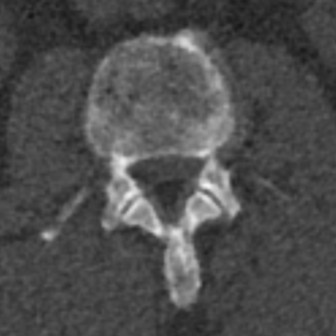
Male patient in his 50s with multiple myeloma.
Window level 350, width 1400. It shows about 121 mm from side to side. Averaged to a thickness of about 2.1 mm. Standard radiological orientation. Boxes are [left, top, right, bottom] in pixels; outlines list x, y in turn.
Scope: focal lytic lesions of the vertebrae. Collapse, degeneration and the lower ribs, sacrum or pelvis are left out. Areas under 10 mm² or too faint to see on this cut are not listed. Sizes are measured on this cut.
Axial CT of the spine, zoomed in, conventional image; low-dose technique without contrast.
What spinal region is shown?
Lumbar spine.
The vertebra's cross-section is at [42, 29, 239, 240].
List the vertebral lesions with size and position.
- 15 x 8 mm focal lytic lesion, in 2 parts (size of the first), outline [111, 70, 117, 74, 114, 80, 114, 89, 117, 93, 117, 98, 113, 100, 114, 111, 110, 107, 100, 104, 96, 99, 99, 93, 107, 87, 107, 77] and [121, 103, 131, 115].